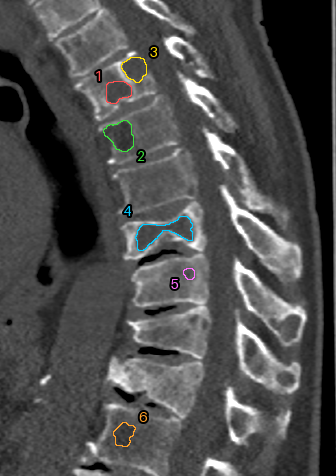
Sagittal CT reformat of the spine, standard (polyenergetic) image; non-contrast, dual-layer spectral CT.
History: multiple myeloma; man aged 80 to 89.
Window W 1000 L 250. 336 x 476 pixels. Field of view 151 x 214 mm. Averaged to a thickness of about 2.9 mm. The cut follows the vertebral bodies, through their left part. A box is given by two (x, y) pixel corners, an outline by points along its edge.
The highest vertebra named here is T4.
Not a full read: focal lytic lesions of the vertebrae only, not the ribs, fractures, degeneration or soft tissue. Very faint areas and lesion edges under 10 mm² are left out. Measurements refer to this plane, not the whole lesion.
Vertebrae in view: T4 to L2.
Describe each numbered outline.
1. Focal osteolytic lesion, 12 x 9 mm, at (107, 82)-(130, 102).
2. 14 x 12 mm focal osteolytic lesion, at (104, 121)-(132, 150).
3. Focal osteolytic lesion, 11 x 10 mm, at (122, 58)-(145, 81).
4. 26 x 12 mm focal osteolytic lesion, outline (180, 217) (186, 217) (189, 220) (191, 224) (189, 228) (191, 239) (169, 229) (162, 229) (144, 248) (138, 248) (138, 240) (136, 237) (143, 225) (165, 226) (177, 221).
5. Focal osteolytic lesion, 5 x 4 mm, at (184, 269)-(193, 278).
6. 11 x 8 mm focal osteolytic lesion, at (114, 423)-(134, 445).